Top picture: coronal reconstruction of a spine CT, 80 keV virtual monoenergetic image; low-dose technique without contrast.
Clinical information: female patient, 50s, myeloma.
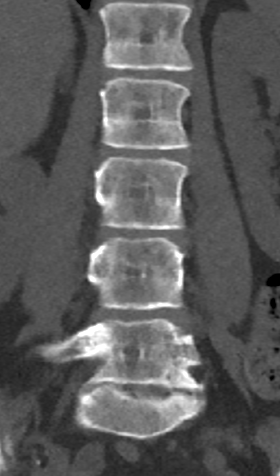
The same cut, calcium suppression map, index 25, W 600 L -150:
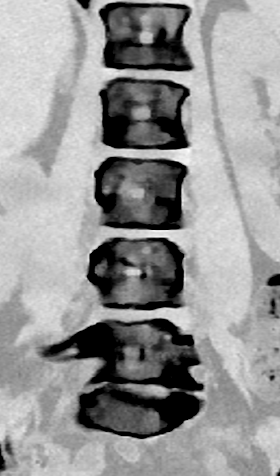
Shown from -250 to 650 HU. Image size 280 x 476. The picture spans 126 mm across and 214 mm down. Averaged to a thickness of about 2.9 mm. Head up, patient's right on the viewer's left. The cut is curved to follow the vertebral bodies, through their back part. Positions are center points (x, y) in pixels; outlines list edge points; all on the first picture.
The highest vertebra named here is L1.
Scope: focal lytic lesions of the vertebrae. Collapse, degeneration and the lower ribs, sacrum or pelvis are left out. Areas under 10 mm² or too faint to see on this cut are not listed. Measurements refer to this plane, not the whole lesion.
Levels shown: L1 to L5.
Lesions:
No lytic lesion was outlined on this cut.